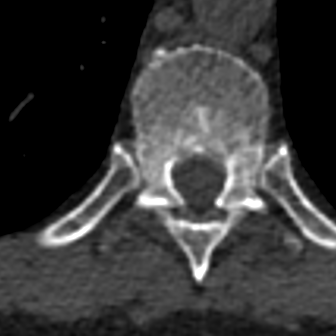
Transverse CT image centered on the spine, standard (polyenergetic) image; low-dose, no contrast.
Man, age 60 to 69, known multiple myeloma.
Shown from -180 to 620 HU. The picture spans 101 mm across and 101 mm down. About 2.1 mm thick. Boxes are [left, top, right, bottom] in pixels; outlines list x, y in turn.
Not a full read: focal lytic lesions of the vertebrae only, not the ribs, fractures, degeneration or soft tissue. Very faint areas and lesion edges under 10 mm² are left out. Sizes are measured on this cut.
Thoracic spine.
Vertebra: [133, 44, 299, 248].
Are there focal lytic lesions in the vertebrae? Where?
No focal lytic lesion is marked on this image.